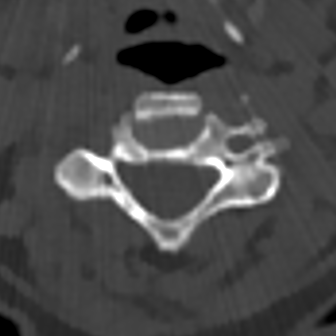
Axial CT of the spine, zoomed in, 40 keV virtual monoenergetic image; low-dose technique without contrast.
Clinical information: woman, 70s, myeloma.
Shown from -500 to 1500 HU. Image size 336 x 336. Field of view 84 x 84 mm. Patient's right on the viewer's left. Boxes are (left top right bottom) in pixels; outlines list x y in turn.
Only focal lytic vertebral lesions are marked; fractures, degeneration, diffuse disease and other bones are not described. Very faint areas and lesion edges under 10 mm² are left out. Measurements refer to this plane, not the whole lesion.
Cervical spine.
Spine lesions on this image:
No focal lytic lesion is marked on this image.